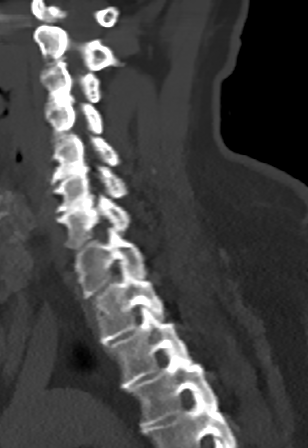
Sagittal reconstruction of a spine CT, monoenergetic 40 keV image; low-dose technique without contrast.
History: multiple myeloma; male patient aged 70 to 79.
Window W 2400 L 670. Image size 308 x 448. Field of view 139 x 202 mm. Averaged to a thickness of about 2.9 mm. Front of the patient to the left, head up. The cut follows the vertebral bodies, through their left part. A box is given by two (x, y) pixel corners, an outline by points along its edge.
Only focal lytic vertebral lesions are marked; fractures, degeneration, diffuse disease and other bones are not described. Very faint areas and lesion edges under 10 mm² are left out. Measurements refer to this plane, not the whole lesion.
Levels shown: C1 to T5.
Recorded lesions:
No focal lytic lesion is marked on this image.